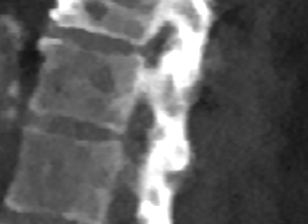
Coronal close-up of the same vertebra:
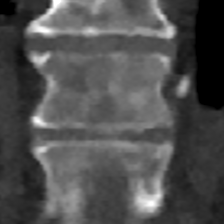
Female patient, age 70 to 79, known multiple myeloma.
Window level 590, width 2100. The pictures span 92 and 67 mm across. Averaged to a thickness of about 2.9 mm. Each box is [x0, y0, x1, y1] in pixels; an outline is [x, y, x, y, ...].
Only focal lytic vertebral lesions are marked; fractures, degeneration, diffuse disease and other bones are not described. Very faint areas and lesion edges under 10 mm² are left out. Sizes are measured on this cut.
Two enlarged CT reformats of a vertebra, sagittal then coronal, 40 keV virtual monoenergetic image; unenhanced low-dose dual-energy scan.
Thoracic spine.
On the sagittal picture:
[{"label": "focal osteolytic lesion", "size": "partly shown", "location": "[85, 0, 107, 19]"},
{"label": "focal osteolytic lesion", "size": "8 by 7 mm", "location": "[89, 67, 114, 95]"}]
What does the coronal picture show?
[{"label": "focal osteolytic lesion", "size": "6 by 2 mm", "location": "[86, 14, 107, 21]"},
{"label": "focal osteolytic lesion", "size": "partly shown", "location": "[122, 0, 144, 15]"},
{"label": "focal osteolytic lesion", "size": "11 by 8 mm", "location": "[58, 67, 88, 95]"},
{"label": "focal osteolytic lesion", "size": "6 by 4 mm", "location": "[139, 161, 156, 177]"}]
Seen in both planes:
Sagittal [89, 67, 114, 95] matches coronal [58, 67, 88, 95]; AP 8 mm, transverse 9 mm, craniocaudal 8 mm.